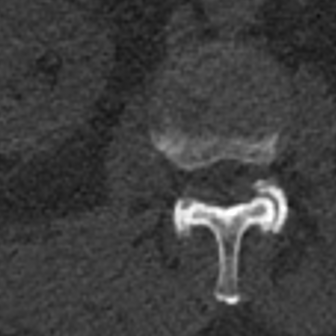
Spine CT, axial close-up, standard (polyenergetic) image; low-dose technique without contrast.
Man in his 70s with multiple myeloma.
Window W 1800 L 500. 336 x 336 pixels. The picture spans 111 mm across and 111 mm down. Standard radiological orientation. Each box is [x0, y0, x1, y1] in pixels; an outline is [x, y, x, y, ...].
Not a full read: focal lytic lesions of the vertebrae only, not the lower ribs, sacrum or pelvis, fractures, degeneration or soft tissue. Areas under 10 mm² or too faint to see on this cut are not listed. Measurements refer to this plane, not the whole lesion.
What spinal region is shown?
The slice lies in the lumbar spine.
The vertebra's cross-section is at [154, 133, 275, 303].
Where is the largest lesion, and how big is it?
No focal lytic lesion is marked on this image.